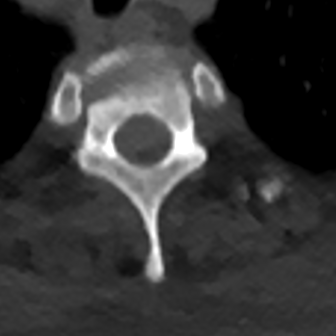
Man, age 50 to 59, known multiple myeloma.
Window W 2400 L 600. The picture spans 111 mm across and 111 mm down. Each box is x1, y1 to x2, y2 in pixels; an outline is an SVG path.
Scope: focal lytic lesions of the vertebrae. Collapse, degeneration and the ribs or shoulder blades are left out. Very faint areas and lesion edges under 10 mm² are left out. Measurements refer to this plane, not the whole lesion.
Axial CT of the spine, zoomed in, 40 keV virtual monoenergetic image; non-contrast, dual-layer spectral CT.
Region: thoracic spine.
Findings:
No lytic lesion was outlined on this cut.